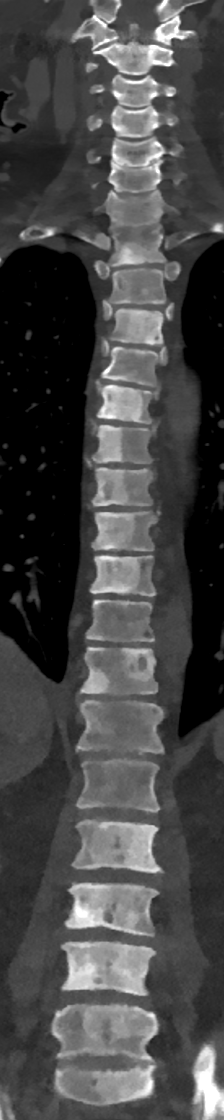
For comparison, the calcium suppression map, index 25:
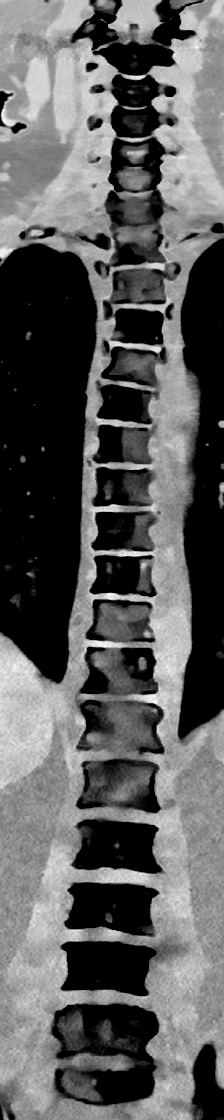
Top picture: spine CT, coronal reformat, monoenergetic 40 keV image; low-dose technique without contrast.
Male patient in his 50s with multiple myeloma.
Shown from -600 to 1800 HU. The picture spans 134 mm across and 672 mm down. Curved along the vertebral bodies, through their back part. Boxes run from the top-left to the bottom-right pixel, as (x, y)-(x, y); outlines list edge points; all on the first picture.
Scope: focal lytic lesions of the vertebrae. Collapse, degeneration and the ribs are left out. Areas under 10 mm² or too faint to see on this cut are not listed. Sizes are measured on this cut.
Vertebrae in view: C1 to L5.
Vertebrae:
C1: (72, 15)-(194, 49); C2: (87, 24)-(173, 74); C3: (90, 74)-(175, 107); C4: (87, 106)-(178, 136); C5: (87, 138)-(183, 165); C6: (93, 159)-(186, 192); C7: (96, 190)-(170, 225); T1: (109, 226)-(165, 265); T2: (110, 269)-(165, 303); T3: (110, 309)-(163, 344); T4: (103, 348)-(157, 385); T5: (97, 385)-(152, 423); T6: (92, 426)-(151, 463); T7: (92, 467)-(152, 505); T8: (91, 511)-(155, 550); T9: (90, 555)-(156, 596); T10: (87, 600)-(154, 641); T11: (80, 647)-(157, 694); T12: (77, 700)-(164, 753); L1: (76, 759)-(159, 811); L2: (72, 820)-(162, 871); L3: (65, 883)-(158, 934); L4: (61, 941)-(155, 995); L5: (51, 1004)-(157, 1059)
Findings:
Focal osteolytic lesion, 1.0 x 0.7 cm, at (117, 228)-(128, 243).
Focal osteolytic lesion, 1.0 x 0.6 cm, at (141, 229)-(157, 239).
Focal osteolytic lesion, 0.6 x 0.3 cm, at (117, 279)-(121, 288).
Focal osteolytic lesion, 0.5 x 0.3 cm, at (144, 631)-(150, 636).
Focal osteolytic lesion, 0.9 x 0.5 cm, at (139, 655)-(146, 669).
Focal osteolytic lesion, 0.7 x 0.5 cm, at (106, 912)-(113, 922).
Focal osteolytic lesion, 0.6 x 0.3 cm, at (102, 1033)-(110, 1039).